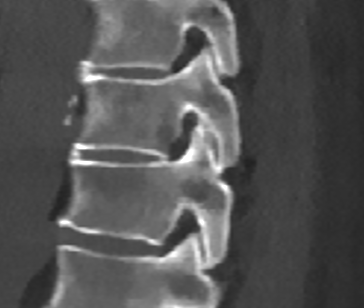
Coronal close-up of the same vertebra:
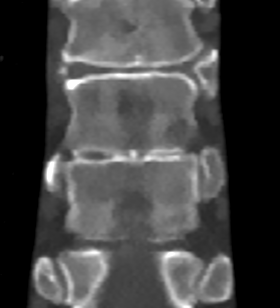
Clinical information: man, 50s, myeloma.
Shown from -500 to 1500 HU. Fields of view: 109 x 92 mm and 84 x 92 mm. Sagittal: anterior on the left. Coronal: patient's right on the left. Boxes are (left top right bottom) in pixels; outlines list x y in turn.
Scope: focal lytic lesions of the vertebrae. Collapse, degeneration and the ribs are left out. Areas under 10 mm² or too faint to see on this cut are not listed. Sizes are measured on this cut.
Sagittal and coronal CT close-ups of one vertebra, virtual monoenergetic reconstruction at 40 keV; non-contrast, dual-layer spectral CT.
Thoracic spine.
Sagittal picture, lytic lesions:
[{"label": "focal osteolytic lesion", "size": "6 x 5 mm", "location": "(157 125 173 142)"}]
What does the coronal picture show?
[{"label": "focal osteolytic lesion", "size": "8 x 5 mm", "location": "outline (177 115 185 122 185 132 178 136 174 136 172 132 167 137 163 136 162 133 174 123)"}]
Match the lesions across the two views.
The lesion at (157 125 173 142) (sagittal) is the one at (162 115 185 137) (coronal): 5 mm front to back, 7 mm side to side, 7 mm tall.